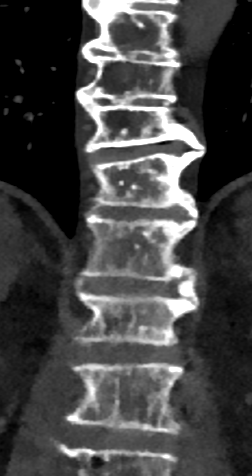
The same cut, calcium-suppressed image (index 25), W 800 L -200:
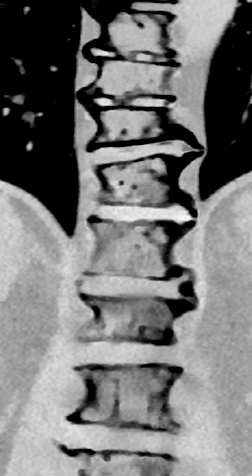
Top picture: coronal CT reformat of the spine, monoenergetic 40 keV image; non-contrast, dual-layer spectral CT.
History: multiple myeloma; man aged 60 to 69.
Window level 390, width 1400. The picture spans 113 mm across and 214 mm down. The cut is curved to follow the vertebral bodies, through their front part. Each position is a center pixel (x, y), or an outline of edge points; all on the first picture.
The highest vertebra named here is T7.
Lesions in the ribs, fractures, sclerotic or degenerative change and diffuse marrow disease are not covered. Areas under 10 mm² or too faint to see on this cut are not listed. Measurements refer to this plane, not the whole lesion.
The image shows T7 to L3.
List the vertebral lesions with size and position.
| Finding | Size | Location |
|---|---|---|
| osteolytic lesion | 25 x 16 mm | outline (124, 14) (127, 14) (137, 27) (144, 25) (141, 20) (142, 17) (157, 24) (157, 42) (153, 45) (159, 46) (159, 50) (141, 48) (124, 50) (121, 46) (116, 46) (111, 42) (108, 29) (111, 24) (121, 22) (124, 19) |
| osteolytic lesion | 32 x 15 mm | outline (110, 62) (129, 62) (162, 67) (164, 69) (162, 81) (155, 90) (141, 88) (136, 84) (122, 94) (107, 93) (96, 83) (102, 77) (104, 66) |
| osteolytic lesion | 22 x 13 mm | center (125, 124) |
| osteolytic lesion | 25 x 15 mm | center (132, 181) |
| osteolytic lesion | 22 x 18 mm | in 2 parts (size of the first), outline (136, 227) (140, 227) (140, 233) (149, 243) (157, 248) (159, 257) (154, 259) (155, 264) (152, 265) (152, 260) (144, 253) (141, 257) (134, 256) (128, 258) (122, 267) (117, 267) (113, 262) (112, 255) (117, 246) (113, 243) (115, 240) (125, 237) and center (159, 235) |
| osteolytic lesion | 16 x 12 mm | center (117, 320) |
| osteolytic lesion | 23 x 14 mm | center (126, 397) |
| osteolytic lesion | partly shown | center (111, 465) |